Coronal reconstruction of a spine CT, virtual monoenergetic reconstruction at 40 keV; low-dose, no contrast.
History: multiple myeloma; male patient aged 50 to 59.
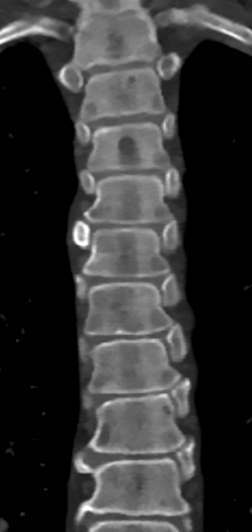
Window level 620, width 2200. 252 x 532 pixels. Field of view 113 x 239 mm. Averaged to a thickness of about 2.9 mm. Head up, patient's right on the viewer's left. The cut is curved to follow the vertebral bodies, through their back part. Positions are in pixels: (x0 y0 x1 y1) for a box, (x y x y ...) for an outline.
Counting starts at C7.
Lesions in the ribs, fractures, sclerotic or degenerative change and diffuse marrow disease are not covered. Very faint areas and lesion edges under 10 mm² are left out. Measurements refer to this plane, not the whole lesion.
The image shows C7 to T10.
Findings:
10 by 8 mm focal lytic lesion, at (118 137 134 158). Focal lytic lesion, 5 by 2 mm, at (123 371 134 376). Focal lytic lesion, 10 by 5 mm, at (98 424 108 443).
Total: three focal lytic lesions.